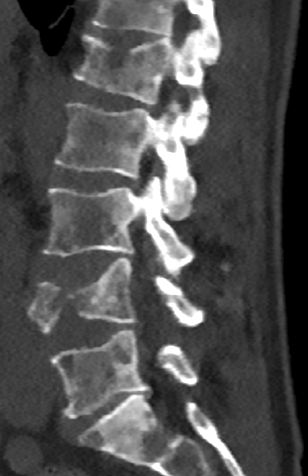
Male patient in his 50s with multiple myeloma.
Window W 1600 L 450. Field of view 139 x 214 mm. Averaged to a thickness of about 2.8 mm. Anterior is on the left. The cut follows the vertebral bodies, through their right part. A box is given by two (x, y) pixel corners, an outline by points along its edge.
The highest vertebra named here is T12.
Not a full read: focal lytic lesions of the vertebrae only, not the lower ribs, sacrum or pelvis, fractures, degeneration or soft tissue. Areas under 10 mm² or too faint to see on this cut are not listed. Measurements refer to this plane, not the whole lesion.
Sagittal reconstruction of a spine CT, virtual monoenergetic reconstruction at 40 keV; low-dose technique without contrast.
Levels shown: T12 to L5.
Findings:
13 mm lytic lesion, outline (110, 51) (127, 51) (128, 54) (120, 67) (107, 71) (106, 69) (108, 66) (104, 64) (104, 57) (106, 53). 13 mm lytic lesion, outline (90, 122) (103, 125) (106, 136) (103, 139) (92, 141) (90, 144) (83, 144) (82, 138) (90, 129). 22 mm lytic lesion, in 3 parts (size of the first), outline (79, 199) (85, 201) (86, 208) (90, 206) (88, 200) (92, 200) (105, 213) (106, 218) (99, 226) (103, 240) (98, 244) (77, 244) (75, 242) (73, 234) (78, 230), (57, 236)-(68, 251) and (104, 222)-(116, 232). Lytic lesion, 17 mm, outline (59, 291) (74, 291) (74, 293) (66, 296) (68, 298) (74, 298) (76, 295) (80, 295) (81, 301) (85, 304) (83, 308) (76, 313) (63, 312) (62, 306) (59, 306) (55, 310) (49, 309) (49, 303). Lytic lesion, 9 mm, in 2 parts (size of the first), (115, 281)-(130, 301) and (120, 307)-(128, 317). Lytic lesion, 9 mm, at (61, 355)-(72, 374). Lytic lesion, 5 mm, at (106, 368)-(114, 378). Lytic lesion, 10 mm, at (113, 346)-(130, 362).
Summary: eight lytic lesions. The largest measures 22 mm.